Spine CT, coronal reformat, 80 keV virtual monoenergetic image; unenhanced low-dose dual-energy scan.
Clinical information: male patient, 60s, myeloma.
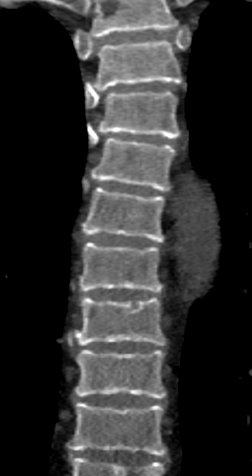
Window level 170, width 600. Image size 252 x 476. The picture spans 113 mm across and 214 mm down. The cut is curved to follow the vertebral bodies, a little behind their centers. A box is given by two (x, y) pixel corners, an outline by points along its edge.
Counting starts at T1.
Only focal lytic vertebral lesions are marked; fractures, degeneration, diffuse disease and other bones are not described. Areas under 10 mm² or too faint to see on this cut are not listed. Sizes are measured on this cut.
Levels shown: T1 to T10.
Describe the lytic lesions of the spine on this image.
Focal lytic lesion, partly shown, at (101, 0)-(119, 17). Focal lytic lesion, 8 x 5 mm, in 2 parts (size of the first), (139, 260)-(151, 275) and (127, 272)-(134, 280). Focal lytic lesion, 6 x 3 mm, in 2 parts (size of the first), (146, 362)-(152, 373) and (140, 379)-(147, 389). Focal lytic lesion, partly shown, at (127, 470)-(139, 475).
Summary: four focal lytic lesions.